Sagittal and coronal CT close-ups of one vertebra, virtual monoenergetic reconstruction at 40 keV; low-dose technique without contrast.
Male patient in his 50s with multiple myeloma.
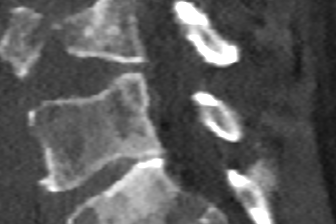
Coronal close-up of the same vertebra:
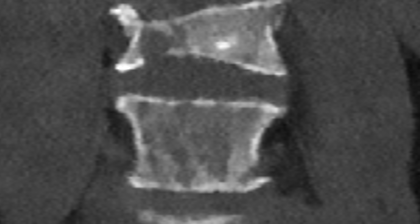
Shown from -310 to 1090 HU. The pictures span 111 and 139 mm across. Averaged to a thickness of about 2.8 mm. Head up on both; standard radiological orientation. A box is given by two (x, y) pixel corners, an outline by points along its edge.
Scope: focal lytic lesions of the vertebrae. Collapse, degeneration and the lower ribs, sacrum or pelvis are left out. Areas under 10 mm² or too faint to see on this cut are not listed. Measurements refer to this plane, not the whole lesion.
Lumbar spine.
The pictures are centered on L5. Neighbors in view: L4.
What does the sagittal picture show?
Lytic lesion, 1.7 x 1.0 cm, outline (40, 19) (61, 19) (63, 24) (69, 24) (70, 32) (76, 37) (73, 44) (67, 45) (64, 49) (45, 48) (44, 40) (40, 40) (34, 46) (28, 45) (26, 37).
Lytic lesion, partly visible, seen as 2 separate areas, outline (115, 0) (137, 0) (137, 16) (126, 18) (128, 27) (125, 34) (119, 28) (119, 15) (108, 10) and (124, 40)-(135, 56).
Lytic lesion, 0.6 x 0.3 cm, at (49, 106)-(58, 120).
Lytic lesion, 0.6 x 0.4 cm, at (66, 143)-(79, 159).
Lytic lesion, 1.5 x 0.6 cm, outline (119, 92) (121, 104) (130, 111) (122, 136) (116, 128) (119, 117) (114, 111) (110, 112) (113, 102) (111, 95).
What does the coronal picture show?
Lytic lesion, 1.6 x 1.1 cm, outline (178, 25) (184, 28) (184, 46) (178, 46) (175, 37) (173, 46) (165, 52) (171, 55) (169, 58) (160, 60) (152, 56) (147, 60) (141, 53) (141, 37) (144, 31) (148, 28) (161, 31) (168, 36) (174, 33) (174, 27).
Lytic lesion, 0.6 x 0.3 cm, at (138, 102)-(148, 119).
Lytic lesion, 0.6 x 0.4 cm, at (171, 149)-(184, 165).
Lytic lesion, 0.5 x 0.3 cm, at (244, 168)-(257, 179).
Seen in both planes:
The lesion at (26, 19)-(76, 49) (sagittal) is the one at (141, 25)-(184, 60) (coronal): 17 mm front to back, 14 mm side to side, 12 mm tall.
Sagittal (66, 143)-(79, 159) matches coronal (171, 149)-(184, 165); AP 4 mm, transverse 4 mm, craniocaudal 5 mm.